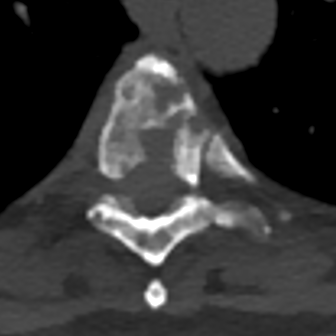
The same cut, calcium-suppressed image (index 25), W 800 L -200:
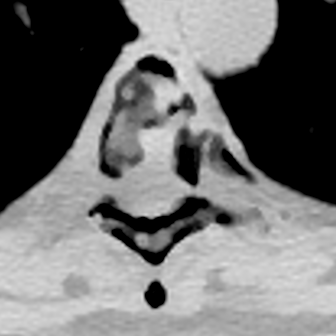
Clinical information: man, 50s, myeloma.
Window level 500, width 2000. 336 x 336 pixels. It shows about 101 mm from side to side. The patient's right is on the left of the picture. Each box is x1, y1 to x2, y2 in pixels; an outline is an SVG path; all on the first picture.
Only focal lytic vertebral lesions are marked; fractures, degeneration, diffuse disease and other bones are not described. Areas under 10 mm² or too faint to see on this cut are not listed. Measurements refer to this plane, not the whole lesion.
Top picture: spine CT, axial close-up, 40 keV virtual monoenergetic image; low-dose technique without contrast.
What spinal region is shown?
Region: thoracic spine.
Levels in the slice: T5 and T6.
T6 lies at x1=86 y1=57 x2=267 y2=265.
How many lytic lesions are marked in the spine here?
Three focal osteolytic lesions.
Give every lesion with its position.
Focal osteolytic lesion, 18 by 12 mm, outline M178 113L182 114L183 121L173 134L169 160L161 164H150L138 140L139 132L143 129H165L168 120Z.
Focal osteolytic lesion, 10 by 8 mm, outline M171 83L179 85L182 98L178 102H169L160 112L154 106L157 98L154 86L159 84L164 87Z.
Focal osteolytic lesion, 5 by 3 mm, at x1=188 y1=116 x2=199 y2=131.